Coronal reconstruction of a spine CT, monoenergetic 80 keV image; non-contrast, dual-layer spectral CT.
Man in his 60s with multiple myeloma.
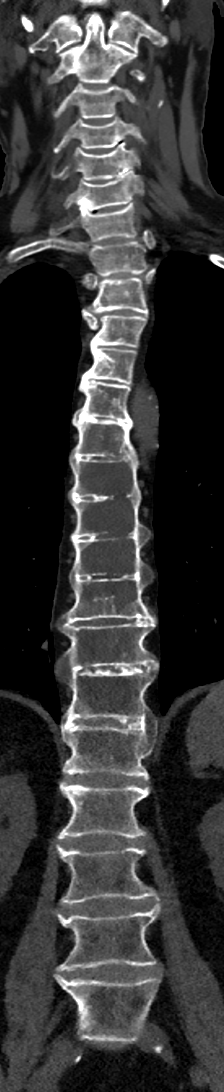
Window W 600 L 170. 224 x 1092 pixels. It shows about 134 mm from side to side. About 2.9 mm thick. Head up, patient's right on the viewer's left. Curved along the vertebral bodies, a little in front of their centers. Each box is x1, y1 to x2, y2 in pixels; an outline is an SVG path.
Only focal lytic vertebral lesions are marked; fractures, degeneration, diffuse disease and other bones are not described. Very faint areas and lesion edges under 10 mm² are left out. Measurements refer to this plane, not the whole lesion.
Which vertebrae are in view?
The image shows C1 to L5.
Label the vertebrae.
C1: x1=29 y1=12 x2=167 y2=52; C2: x1=48 y1=14 x2=144 y2=83; C3: x1=53 y1=85 x2=136 y2=117; C4: x1=54 y1=118 x2=140 y2=151; C5: x1=52 y1=143 x2=140 y2=179; C6: x1=65 y1=171 x2=143 y2=209; C7: x1=50 y1=204 x2=135 y2=240; T1: x1=89 y1=241 x2=146 y2=275; T2: x1=90 y1=278 x2=147 y2=312; T3: x1=91 y1=315 x2=145 y2=346; T4: x1=83 y1=348 x2=136 y2=383; T5: x1=74 y1=381 x2=130 y2=424; T6: x1=73 y1=419 x2=137 y2=460; T7: x1=71 y1=459 x2=139 y2=497; T8: x1=71 y1=461 x2=147 y2=537; T9: x1=73 y1=536 x2=147 y2=578; T10: x1=66 y1=577 x2=151 y2=621; T11: x1=63 y1=624 x2=154 y2=670; T12: x1=66 y1=668 x2=154 y2=725; L1: x1=61 y1=725 x2=152 y2=778; L2: x1=58 y1=784 x2=148 y2=838; L3: x1=58 y1=848 x2=155 y2=902; L4: x1=57 y1=906 x2=160 y2=970; L5: x1=55 y1=975 x2=160 y2=1041
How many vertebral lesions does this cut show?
Nine lytic lesions.
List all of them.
Lytic lesion, 10 x 6 mm, at x1=117 y1=363 x2=127 y2=378.
Lytic lesion, 17 x 8 mm, at x1=98 y1=385 x2=125 y2=399.
Lytic lesion, 49 x 33 mm, outline M122 461L132 472V487L126 495L134 511L132 530L117 535L107 530L89 531L81 524L83 512L90 503L111 500L113 495L89 492L81 485L79 475L87 463Z.
Lytic lesion, 35 x 21 mm, outline M118 539H131L134 543L133 572L107 574L102 571L84 570L81 565V552L87 546L95 542Z.
Lytic lesion, 35 x 20 mm, outline M123 580L135 582L137 597L126 603L119 613L115 610V594L106 595L103 588L100 591L101 595L95 596L90 603L86 599L81 601V594L86 584Z.
Lytic lesion, 43 x 21 mm, outline M122 627L142 629L135 636L132 649L135 652V659L78 661L77 632L83 629Z.
Lytic lesion, 40 x 23 mm, outline M79 676L125 677L131 682L132 690V680L138 678L137 694L132 692L130 694V699L136 708L128 714L122 710L120 713L106 710L101 712L99 709L94 712L83 698L80 700L78 697Z.
Lytic lesion, 37 x 22 mm, outline M84 731H113L136 735L137 739L132 745V761L128 762L126 767L120 761L117 763L109 749V765L107 766L97 761L96 753L94 760H91L90 755L85 753L83 761V756L78 752V743L79 735Z.
Lytic lesion, 6 x 3 mm, at x1=115 y1=881 x2=123 y2=885.